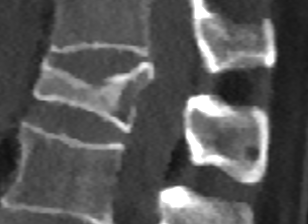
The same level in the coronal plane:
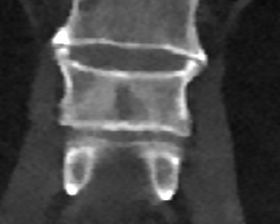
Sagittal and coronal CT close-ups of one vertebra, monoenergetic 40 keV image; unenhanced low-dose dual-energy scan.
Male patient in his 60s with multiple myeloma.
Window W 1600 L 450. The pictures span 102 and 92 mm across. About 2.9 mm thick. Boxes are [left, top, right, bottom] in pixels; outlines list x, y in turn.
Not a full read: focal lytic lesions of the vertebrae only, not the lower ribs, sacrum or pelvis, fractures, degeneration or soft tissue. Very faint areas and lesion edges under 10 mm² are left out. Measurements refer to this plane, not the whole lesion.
Thoracic and lumbar spine.
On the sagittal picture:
14 mm lytic lesion, outline [130, 81, 136, 85, 138, 104, 129, 108, 126, 120, 122, 121, 113, 115, 113, 112, 119, 106, 119, 96, 122, 90]. 4 mm lytic lesion, at [247, 148, 258, 159].
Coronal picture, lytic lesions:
Partly visible lytic lesion, at [78, 0, 97, 10]. 12 mm lytic lesion, outline [117, 84, 127, 86, 133, 96, 142, 101, 141, 110, 133, 112, 126, 119, 121, 119, 118, 114, 119, 110, 114, 107, 117, 97, 114, 89].
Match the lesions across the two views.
Sagittal [113, 81, 138, 121] matches coronal [114, 84, 142, 119]; AP 8 mm, transverse 9 mm, craniocaudal 13 mm.